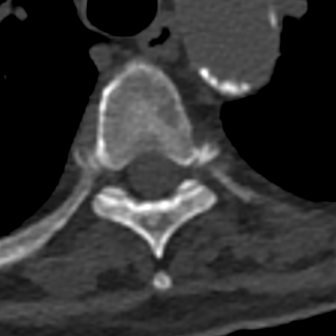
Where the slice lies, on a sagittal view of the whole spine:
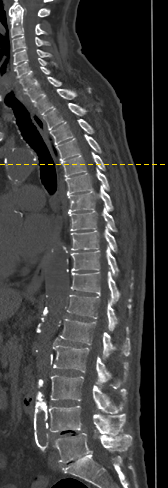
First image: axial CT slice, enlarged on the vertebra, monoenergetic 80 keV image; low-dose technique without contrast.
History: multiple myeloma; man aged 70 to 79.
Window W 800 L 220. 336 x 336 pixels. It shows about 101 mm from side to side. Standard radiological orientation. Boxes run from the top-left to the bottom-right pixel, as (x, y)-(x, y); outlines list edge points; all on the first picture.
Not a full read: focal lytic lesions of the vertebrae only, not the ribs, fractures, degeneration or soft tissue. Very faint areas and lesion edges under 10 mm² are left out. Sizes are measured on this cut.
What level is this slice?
Level: T5.
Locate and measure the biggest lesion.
- Osteolytic lesion, 8 x 5 mm, at (160, 99)-(177, 126).